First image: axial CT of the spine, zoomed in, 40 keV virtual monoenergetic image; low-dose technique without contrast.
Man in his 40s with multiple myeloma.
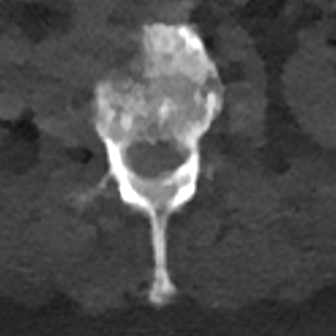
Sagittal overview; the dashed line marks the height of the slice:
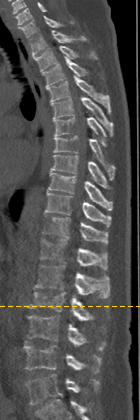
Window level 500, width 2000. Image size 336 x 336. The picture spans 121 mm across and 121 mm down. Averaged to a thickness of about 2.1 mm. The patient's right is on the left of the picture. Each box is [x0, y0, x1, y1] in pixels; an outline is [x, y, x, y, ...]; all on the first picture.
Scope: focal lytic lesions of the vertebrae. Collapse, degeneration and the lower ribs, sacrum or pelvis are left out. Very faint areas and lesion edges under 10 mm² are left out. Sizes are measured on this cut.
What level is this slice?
Level: L2.
L2 lies at [93, 23, 224, 301].
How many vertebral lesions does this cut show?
One focal osteolytic lesion.
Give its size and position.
5 mm focal osteolytic lesion, at [205, 77, 217, 87].